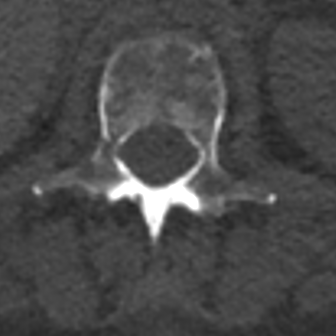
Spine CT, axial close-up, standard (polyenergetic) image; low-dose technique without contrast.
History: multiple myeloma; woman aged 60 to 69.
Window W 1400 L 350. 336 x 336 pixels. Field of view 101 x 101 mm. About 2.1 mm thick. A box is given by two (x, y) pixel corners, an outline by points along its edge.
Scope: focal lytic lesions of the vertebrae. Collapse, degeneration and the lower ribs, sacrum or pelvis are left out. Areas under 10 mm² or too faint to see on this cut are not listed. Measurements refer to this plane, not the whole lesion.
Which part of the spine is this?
The slice lies in the lumbar spine.
The vertebra's cross-section is at (32, 34)-(275, 237).
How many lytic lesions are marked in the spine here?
One osteolytic lesion.
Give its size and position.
- Osteolytic lesion, 13 x 7 mm, at (159, 44)-(197, 72).